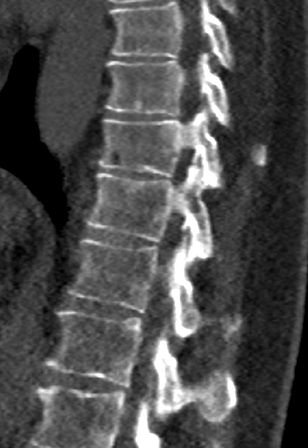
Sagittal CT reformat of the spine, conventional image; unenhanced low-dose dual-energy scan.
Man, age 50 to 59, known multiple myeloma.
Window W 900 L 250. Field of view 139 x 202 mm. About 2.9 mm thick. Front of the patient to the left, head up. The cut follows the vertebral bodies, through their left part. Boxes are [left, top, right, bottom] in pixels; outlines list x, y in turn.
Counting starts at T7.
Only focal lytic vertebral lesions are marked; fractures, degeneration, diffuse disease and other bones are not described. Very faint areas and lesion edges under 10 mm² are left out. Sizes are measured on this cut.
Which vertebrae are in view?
Levels shown: T7 to L2.
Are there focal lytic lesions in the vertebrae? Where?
- Focal osteolytic lesion, 0.7 x 0.6 cm, at [123, 37, 135, 50].
- Focal osteolytic lesion, 0.6 x 0.4 cm, at [112, 152, 120, 164].
- Focal osteolytic lesion, 0.8 x 0.6 cm, at [80, 414, 94, 428].